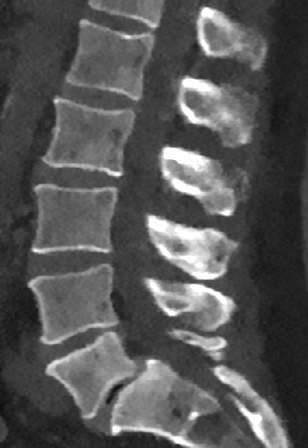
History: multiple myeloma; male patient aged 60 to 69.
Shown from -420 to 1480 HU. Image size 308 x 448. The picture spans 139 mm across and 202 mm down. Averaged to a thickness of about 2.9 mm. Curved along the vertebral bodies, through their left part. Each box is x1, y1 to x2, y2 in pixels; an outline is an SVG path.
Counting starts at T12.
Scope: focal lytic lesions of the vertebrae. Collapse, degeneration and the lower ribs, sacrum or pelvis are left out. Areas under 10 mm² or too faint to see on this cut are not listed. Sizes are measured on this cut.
Sagittal CT reformat of the spine, monoenergetic 40 keV image; unenhanced low-dose dual-energy scan.
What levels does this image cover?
Levels shown: T12 to L5.
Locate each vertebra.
T12: x1=88 y1=0 x2=265 y2=69
L1: x1=65 y1=21 x2=250 y2=142
L2: x1=43 y1=98 x2=235 y2=215
L3: x1=32 y1=184 x2=235 y2=277
L4: x1=29 y1=264 x2=234 y2=343
L5: x1=47 y1=332 x2=133 y2=417
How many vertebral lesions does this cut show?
One osteolytic lesion.
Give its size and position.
Osteolytic lesion, 8 x 6 mm, at x1=110 y1=129 x2=122 y2=145.